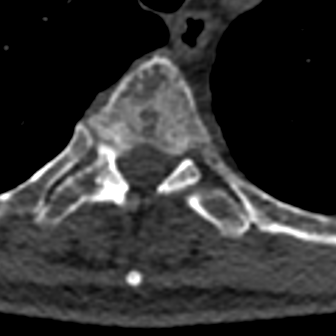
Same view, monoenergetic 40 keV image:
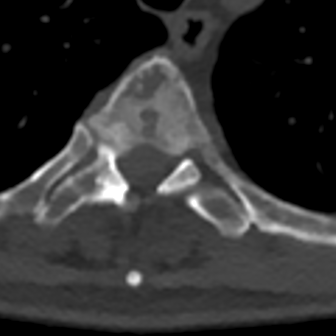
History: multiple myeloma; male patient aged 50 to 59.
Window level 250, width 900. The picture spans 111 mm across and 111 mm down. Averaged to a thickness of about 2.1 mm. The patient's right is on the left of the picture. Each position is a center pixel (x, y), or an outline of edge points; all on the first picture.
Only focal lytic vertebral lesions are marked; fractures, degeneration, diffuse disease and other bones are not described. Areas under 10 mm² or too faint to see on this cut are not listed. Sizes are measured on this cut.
Top picture: transverse CT image centered on the spine, standard (polyenergetic) image; low-dose technique without contrast.
The slice lies in the thoracic spine.
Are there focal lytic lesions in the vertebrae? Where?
| Finding | Size | Location |
|---|---|---|
| lytic lesion | 14 by 7 mm | outline (156, 67) (164, 79) (152, 94) (138, 97) (135, 94) (126, 93) (132, 82) (134, 91) (141, 92) (143, 79) (152, 75) |
| lytic lesion | 9 by 6 mm | center (149, 122) |